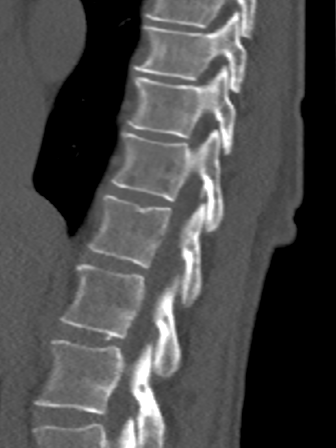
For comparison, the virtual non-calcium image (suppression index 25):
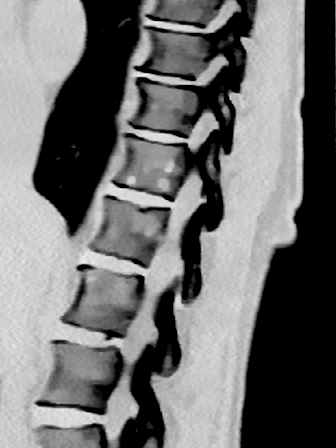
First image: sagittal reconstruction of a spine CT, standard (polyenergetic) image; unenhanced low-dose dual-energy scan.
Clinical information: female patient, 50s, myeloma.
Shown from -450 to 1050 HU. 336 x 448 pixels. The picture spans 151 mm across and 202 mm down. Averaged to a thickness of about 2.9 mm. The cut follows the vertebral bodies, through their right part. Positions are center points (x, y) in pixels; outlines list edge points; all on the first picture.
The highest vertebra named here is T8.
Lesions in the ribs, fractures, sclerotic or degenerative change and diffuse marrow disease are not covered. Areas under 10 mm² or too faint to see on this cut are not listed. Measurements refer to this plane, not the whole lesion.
Levels shown: T8 to L3.
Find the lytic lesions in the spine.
[{"label": "focal lytic lesion", "size": "4 x 4 mm", "location": "center (131, 180)"},
{"label": "focal lytic lesion", "size": "5 x 4 mm", "location": "center (148, 166)"},
{"label": "focal lytic lesion", "size": "6 x 5 mm", "location": "center (162, 185)"},
{"label": "focal lytic lesion", "size": "5 x 4 mm", "location": "center (169, 166)"}]